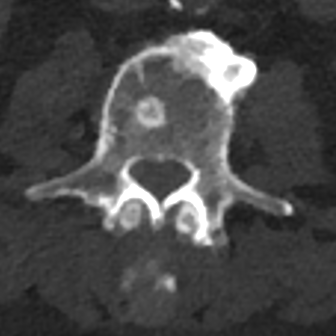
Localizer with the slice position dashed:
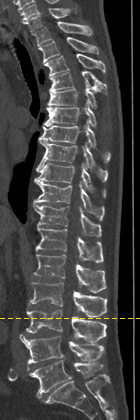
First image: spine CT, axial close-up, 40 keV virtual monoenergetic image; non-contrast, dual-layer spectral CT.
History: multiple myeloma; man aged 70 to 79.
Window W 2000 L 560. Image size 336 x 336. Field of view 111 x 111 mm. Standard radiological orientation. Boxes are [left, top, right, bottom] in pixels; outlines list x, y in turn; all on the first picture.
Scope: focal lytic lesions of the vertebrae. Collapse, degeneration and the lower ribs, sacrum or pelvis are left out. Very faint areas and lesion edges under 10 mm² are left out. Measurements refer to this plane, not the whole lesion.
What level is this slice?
The slice cuts parts of L2 and L3.
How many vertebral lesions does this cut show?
One focal osteolytic lesion.
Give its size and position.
- Focal osteolytic lesion, 7 x 5 mm, at [114, 109, 130, 129].